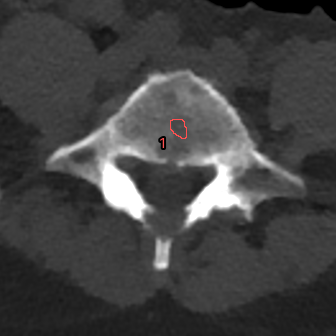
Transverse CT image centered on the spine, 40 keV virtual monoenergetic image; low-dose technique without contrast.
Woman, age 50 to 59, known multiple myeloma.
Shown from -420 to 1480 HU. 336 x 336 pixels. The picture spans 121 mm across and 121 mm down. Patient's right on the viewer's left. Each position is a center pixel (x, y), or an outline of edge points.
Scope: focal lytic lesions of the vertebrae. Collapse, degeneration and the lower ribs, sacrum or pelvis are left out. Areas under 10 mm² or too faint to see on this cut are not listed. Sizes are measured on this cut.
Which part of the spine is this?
Lumbar spine.
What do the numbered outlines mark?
1. 0.8 x 0.5 cm focal osteolytic lesion, at center (178, 128).